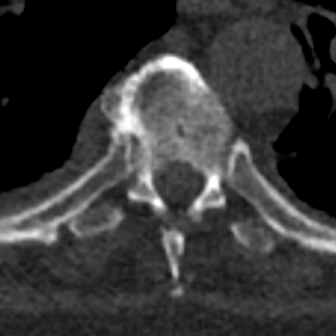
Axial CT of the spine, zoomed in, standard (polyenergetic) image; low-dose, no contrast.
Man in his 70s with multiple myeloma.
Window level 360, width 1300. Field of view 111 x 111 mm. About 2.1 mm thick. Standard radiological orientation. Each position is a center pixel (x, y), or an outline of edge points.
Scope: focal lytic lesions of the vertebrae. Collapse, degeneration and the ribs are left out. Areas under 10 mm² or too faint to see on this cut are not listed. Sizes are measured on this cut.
Region: thoracic spine.
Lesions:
No lytic lesion is recorded on this cut.